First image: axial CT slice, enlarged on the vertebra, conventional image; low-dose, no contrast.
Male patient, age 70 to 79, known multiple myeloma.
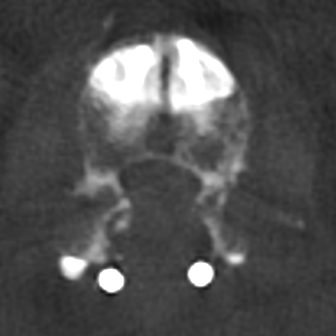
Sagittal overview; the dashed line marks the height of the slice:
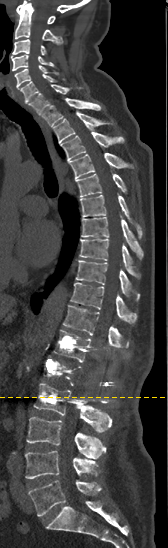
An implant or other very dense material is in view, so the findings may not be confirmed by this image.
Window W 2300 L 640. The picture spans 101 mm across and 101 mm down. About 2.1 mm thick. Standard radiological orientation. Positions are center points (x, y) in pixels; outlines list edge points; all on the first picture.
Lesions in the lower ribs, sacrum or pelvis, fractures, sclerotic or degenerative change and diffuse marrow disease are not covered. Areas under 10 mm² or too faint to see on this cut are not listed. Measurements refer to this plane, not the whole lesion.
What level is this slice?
Level: L2.
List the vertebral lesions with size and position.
No lytic lesion is recorded on this cut.